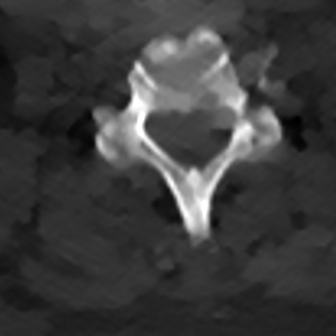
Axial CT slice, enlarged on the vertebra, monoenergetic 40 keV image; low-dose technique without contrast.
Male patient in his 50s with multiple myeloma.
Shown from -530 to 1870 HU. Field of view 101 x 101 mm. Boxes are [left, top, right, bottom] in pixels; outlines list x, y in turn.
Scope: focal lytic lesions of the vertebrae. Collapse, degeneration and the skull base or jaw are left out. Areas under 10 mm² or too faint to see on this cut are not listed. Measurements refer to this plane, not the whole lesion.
The slice lies in the cervical spine.
Levels in the slice: C5, C6 and C7.
C6 lies at [94, 33, 282, 234].
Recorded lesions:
No lytic lesion is recorded on this cut.